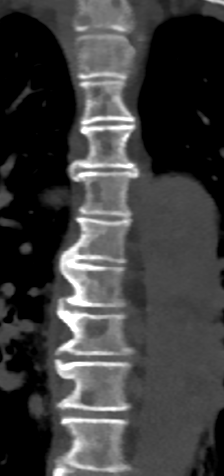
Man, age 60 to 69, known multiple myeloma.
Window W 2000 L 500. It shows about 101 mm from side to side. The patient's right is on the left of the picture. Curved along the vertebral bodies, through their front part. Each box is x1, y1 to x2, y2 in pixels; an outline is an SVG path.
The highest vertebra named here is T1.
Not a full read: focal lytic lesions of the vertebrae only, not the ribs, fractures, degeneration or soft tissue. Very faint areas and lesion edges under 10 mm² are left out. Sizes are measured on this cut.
Coronal reconstruction of a spine CT, 40 keV virtual monoenergetic image; low-dose technique without contrast.
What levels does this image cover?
Levels shown: T1 to T10.
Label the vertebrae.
T1: x1=73 y1=0 x2=133 y2=30; T2: x1=76 y1=34 x2=133 y2=77; T3: x1=81 y1=81 x2=134 y2=123; T4: x1=73 y1=126 x2=134 y2=167; T5: x1=72 y1=172 x2=137 y2=215; T6: x1=62 y1=217 x2=130 y2=262; T7: x1=59 y1=261 x2=123 y2=307; T8: x1=57 y1=308 x2=131 y2=354; T9: x1=55 y1=361 x2=130 y2=410; T10: x1=53 y1=418 x2=128 y2=475
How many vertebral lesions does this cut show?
Ten focal lytic lesions.
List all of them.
- 6 x 5 mm focal lytic lesion, at x1=79 y1=15 x2=90 y2=25.
- Partly shown focal lytic lesion, at x1=111 y1=0 x2=121 y2=7.
- 6 x 5 mm focal lytic lesion, at x1=112 y1=46 x2=123 y2=57.
- 5 x 4 mm focal lytic lesion, at x1=90 y1=87 x2=100 y2=96.
- 10 x 4 mm focal lytic lesion, at x1=96 y1=95 x2=109 y2=114.
- 12 x 8 mm focal lytic lesion, outline M102 131H108L113 135L110 139L113 149L108 155L101 154V143L96 138V133Z.
- 10 x 5 mm focal lytic lesion, at x1=92 y1=182 x2=102 y2=201.
- 5 x 3 mm focal lytic lesion, at x1=107 y1=285 x2=114 y2=294.
- 11 x 7 mm focal lytic lesion, at x1=85 y1=319 x2=108 y2=336.
- 8 x 7 mm focal lytic lesion, at x1=81 y1=389 x2=96 y2=404.